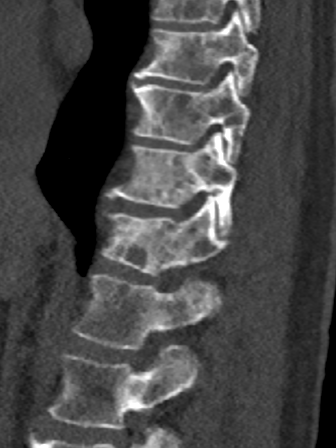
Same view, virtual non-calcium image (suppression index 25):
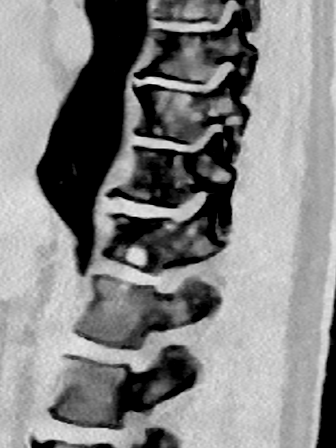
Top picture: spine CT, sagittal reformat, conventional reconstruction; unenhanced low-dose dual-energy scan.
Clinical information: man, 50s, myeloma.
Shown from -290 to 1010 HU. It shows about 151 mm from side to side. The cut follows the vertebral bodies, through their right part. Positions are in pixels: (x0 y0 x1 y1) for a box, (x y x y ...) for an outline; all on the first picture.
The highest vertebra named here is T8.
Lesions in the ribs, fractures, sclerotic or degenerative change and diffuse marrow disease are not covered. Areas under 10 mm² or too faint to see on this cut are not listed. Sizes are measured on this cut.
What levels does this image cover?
The image shows T8 to L3.
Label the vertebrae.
T8: (154 0 259 31)
T9: (134 12 257 93)
T10: (132 73 248 161)
T11: (106 133 235 234)
T12: (102 196 228 274)
L1: (74 275 217 349)
L2: (50 345 196 428)
L3: (30 427 174 447)
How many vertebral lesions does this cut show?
Seven focal lytic lesions.
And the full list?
- Focal lytic lesion, partly visible, at (171 0 203 18).
- Focal lytic lesion, 1.1 x 0.8 cm, at (189 62 212 79).
- Focal lytic lesion, 0.7 x 0.6 cm, at (176 94 190 109).
- Focal lytic lesion, 1.0 x 0.8 cm, at (126 245 146 265).
- Focal lytic lesion, 0.5 x 0.4 cm, at (195 241 205 249).
- Focal lytic lesion, 0.8 x 0.3 cm, at (167 301 183 308).
- Focal lytic lesion, 1.1 x 0.5 cm, at (89 388 112 399).